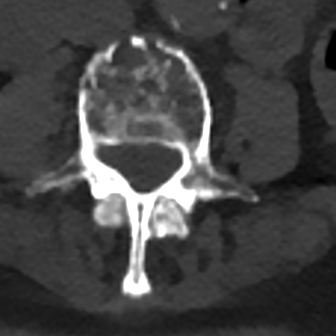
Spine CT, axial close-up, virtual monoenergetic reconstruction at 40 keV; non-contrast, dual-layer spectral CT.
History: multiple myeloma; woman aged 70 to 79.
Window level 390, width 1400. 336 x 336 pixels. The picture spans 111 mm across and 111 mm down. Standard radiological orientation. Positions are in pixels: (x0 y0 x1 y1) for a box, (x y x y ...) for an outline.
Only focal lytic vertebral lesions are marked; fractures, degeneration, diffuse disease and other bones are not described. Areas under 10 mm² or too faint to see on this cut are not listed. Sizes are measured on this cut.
Lumbar spine.
Levels in the slice: L2 and L3.
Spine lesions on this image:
3.5 x 1.0 cm osteolytic lesion, in 5 parts (size of the first), outline (150 43 163 53 177 58 184 65 185 75 191 85 188 93 199 98 203 112 199 138 187 138 186 132 178 123 177 102 171 100 165 77 171 61 169 59 160 61 151 55 148 49), outline (124 40 143 51 146 63 129 72 132 80 130 85 113 83 111 87 114 92 108 97 106 90 97 86 97 76 103 74 110 80 123 76 122 68 110 67 109 64 115 49), (127 123 161 135), (88 110 104 132) and (142 80 158 91).
Total: one osteolytic lesion.